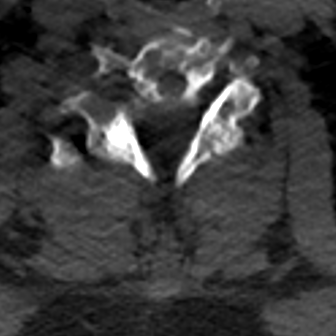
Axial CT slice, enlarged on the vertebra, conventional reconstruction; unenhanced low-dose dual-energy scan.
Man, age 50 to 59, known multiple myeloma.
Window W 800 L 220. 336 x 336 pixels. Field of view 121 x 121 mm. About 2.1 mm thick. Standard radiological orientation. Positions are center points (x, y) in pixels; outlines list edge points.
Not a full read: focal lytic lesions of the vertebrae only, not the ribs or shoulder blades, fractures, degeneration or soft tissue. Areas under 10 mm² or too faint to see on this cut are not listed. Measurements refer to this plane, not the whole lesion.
Region: cervical and thoracic spine.
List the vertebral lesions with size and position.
| Label | Size on this cut | Position |
|---|---|---|
| osteolytic lesion | 3.0 x 2.0 cm | in 3 parts (size of the first), outline (150, 50) (159, 50) (168, 58) (174, 58) (179, 51) (183, 53) (184, 58) (177, 63) (177, 67) (185, 76) (185, 86) (180, 92) (181, 104) (178, 109) (168, 109) (164, 112) (150, 109) (146, 113) (145, 105) (138, 98) (132, 100) (132, 109) (127, 104) (118, 104) (126, 98) (128, 91) (149, 97) (152, 102) (164, 100) (159, 92) (159, 84) (145, 73) (143, 59), outline (95, 94) (100, 94) (115, 104) (114, 117) (104, 123) (83, 108) (86, 100) and center (200, 60) |